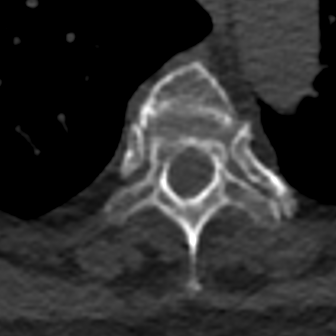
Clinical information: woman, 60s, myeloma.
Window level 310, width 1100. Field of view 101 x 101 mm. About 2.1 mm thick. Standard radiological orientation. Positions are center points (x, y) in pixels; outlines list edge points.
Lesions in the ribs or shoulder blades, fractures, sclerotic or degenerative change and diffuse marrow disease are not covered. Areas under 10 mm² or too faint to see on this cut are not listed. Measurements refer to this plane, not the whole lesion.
Transverse CT image centered on the spine, standard (polyenergetic) image; low-dose technique without contrast.
Region: thoracic spine.
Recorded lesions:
[{"label": "focal lytic lesion", "size": "15 mm", "location": "seen as 2 separate areas, of which the first was measured, center (184, 84) and center (214, 100)", "density": "mean about 110 HU"}]